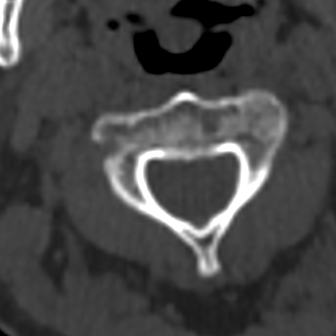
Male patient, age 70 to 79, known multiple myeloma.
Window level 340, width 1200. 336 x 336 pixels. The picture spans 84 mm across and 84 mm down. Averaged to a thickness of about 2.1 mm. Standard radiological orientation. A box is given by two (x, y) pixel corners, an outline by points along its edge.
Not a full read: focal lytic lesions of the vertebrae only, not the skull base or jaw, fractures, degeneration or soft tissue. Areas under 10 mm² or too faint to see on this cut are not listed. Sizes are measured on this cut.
Transverse CT image centered on the spine, conventional image; non-contrast, dual-layer spectral CT.
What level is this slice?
The slice passes through C2.
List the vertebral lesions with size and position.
No lytic lesion is recorded on this cut.